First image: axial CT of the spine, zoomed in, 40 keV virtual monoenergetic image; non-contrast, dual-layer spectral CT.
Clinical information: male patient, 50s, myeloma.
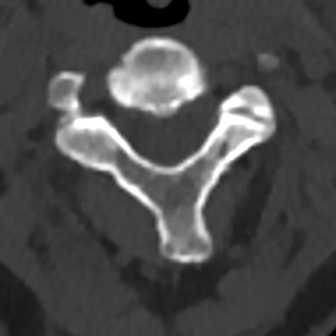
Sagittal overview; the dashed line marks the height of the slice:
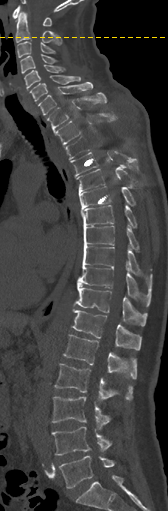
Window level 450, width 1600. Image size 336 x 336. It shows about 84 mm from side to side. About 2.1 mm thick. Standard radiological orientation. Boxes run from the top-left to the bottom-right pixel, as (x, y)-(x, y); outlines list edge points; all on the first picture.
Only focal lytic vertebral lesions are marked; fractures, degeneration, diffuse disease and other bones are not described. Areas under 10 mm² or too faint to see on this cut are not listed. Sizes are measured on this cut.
Levels in the slice: C2 and C3.
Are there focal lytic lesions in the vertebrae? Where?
No lytic lesion was outlined on this cut.